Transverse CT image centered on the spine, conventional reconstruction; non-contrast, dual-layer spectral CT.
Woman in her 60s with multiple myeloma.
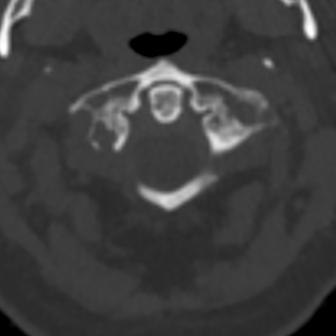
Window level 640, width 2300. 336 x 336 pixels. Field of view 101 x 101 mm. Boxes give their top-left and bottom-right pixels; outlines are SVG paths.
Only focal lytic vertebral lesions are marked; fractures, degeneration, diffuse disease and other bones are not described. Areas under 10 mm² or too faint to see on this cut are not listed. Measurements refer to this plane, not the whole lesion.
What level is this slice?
Levels in the slice: C1 and C2.
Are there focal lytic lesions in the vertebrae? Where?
8 x 4 mm focal osteolytic lesion, in 2 parts (size of the first), x1=112 y1=81 x2=136 y2=95 and x1=90 y1=94 x2=107 y2=106.